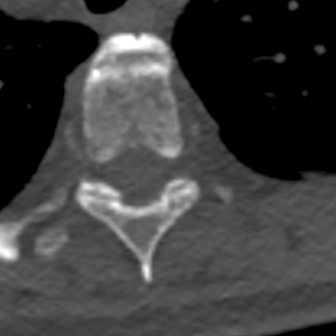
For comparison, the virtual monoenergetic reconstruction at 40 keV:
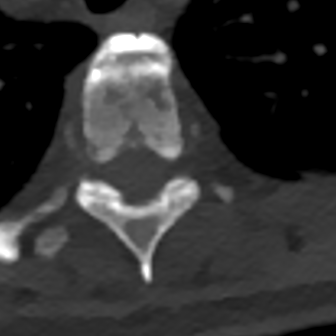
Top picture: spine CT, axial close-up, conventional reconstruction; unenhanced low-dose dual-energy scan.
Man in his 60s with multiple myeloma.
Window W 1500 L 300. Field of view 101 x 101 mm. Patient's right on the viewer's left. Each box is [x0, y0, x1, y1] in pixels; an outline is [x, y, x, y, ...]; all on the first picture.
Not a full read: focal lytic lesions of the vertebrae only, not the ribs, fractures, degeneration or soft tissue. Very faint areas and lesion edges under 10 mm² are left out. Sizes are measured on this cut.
Thoracic spine.
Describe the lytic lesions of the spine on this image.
Focal osteolytic lesion, 6 x 5 mm, at [103, 89, 123, 104]. Focal osteolytic lesion, 7 x 6 mm, at [124, 118, 144, 140]. 8 x 4 mm focal osteolytic lesion, at [146, 87, 167, 110].
Total: three focal osteolytic lesions.